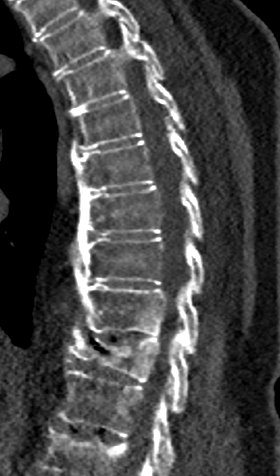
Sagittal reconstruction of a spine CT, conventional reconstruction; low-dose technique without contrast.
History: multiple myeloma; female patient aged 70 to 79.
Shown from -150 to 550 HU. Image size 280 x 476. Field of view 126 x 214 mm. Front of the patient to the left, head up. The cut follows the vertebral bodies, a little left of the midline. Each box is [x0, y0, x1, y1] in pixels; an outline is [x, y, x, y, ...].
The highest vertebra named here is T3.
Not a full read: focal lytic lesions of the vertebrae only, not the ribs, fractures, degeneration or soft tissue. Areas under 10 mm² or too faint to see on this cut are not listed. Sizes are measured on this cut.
The image shows T3 to L1.
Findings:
Focal lytic lesion, 0.9 x 0.6 cm, at [73, 81, 85, 98]. Focal lytic lesion, 1.3 x 0.9 cm, at [85, 160, 109, 182]; mean about 60 HU. 2.0 x 1.1 cm focal lytic lesion, outline [101, 199, 105, 199, 110, 203, 113, 225, 100, 231, 99, 236, 95, 240, 89, 241, 88, 234, 95, 232, 96, 225, 105, 220, 103, 214, 92, 215, 97, 212, 104, 213, 107, 211, 105, 206, 100, 202, 99, 200]; mean about 60 HU. 0.9 x 0.5 cm focal lytic lesion, at [92, 292, 111, 302]. 0.9 x 0.3 cm focal lytic lesion, at [101, 338, 120, 345]. 0.9 x 0.7 cm focal lytic lesion, at [49, 452, 68, 468]; mean about 10 HU.
In all, six focal lytic lesions on this image. The largest measures 2.0 x 1.1 cm.